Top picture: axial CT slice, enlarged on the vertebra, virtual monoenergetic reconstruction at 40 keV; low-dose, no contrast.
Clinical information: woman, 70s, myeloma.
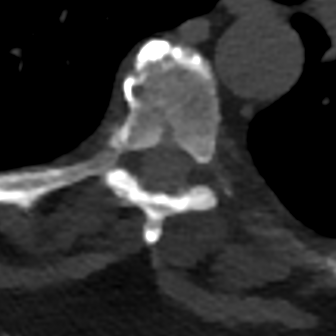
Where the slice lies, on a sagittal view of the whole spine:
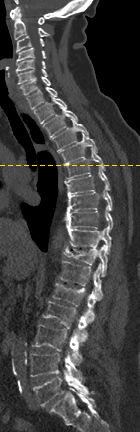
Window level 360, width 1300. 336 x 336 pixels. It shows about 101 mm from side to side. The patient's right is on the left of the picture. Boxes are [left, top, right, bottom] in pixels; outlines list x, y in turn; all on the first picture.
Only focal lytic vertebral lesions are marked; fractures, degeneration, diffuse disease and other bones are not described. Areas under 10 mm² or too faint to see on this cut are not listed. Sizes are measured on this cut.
Level: T6.
T6 lies at [109, 42, 219, 240].
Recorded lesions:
4 x 3 mm osteolytic lesion, at [131, 85, 142, 96].
Summary: one osteolytic lesion.